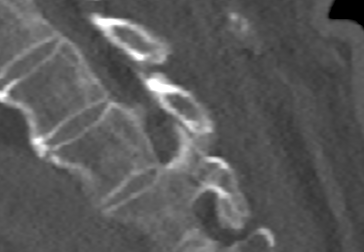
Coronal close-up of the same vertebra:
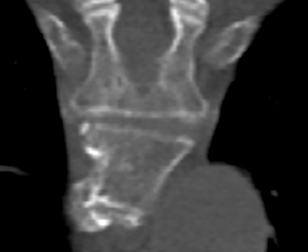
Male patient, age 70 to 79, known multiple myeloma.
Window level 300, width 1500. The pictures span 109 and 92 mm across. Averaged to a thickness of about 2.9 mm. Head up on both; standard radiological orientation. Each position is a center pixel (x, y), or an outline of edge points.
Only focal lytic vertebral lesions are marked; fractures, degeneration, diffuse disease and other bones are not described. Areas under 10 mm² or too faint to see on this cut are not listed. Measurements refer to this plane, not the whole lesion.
Spine CT, one level in sagittal and coronal reformats, conventional image; unenhanced low-dose dual-energy scan.
Thoracic spine.
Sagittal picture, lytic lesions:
Focal osteolytic lesion, 10 by 9 mm, at center (34, 88).
Focal osteolytic lesion, 13 by 8 mm, at center (82, 154).
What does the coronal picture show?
- Focal osteolytic lesion, 15 by 6 mm, outline (158, 144) (175, 144) (179, 150) (173, 152) (172, 158) (166, 164) (143, 171) (135, 170) (147, 157) (146, 154).
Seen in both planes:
Sagittal center (82, 154) matches coronal center (157, 157); AP 13 mm, transverse 13 mm, craniocaudal 8 mm.